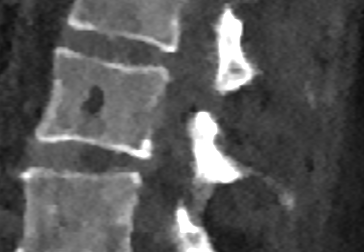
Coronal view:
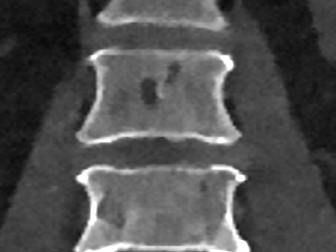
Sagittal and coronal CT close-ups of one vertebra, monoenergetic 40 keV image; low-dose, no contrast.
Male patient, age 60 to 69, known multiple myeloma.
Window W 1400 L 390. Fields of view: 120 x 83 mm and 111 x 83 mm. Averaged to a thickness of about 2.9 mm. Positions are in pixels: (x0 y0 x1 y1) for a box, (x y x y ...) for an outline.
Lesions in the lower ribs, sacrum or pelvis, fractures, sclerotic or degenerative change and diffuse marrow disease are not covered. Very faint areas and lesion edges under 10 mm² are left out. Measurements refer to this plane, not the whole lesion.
Region: lumbar spine.
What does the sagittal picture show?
[{"label": "focal lytic lesion", "size": "9 by 6 mm", "location": "(83 86 103 113)"}]
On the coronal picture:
[{"label": "focal lytic lesion", "size": "10 by 6 mm", "location": "(141 79 158 108)"},
{"label": "focal lytic lesion", "size": "4 by 3 mm", "location": "(112 214 122 227)"}]
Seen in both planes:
The lesion at (83 86 103 113) (sagittal) is the one at (141 79 158 108) (coronal): 7 mm front to back, 6 mm side to side, 10 mm tall.